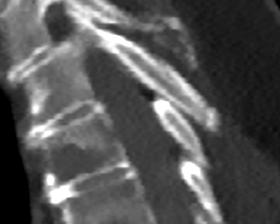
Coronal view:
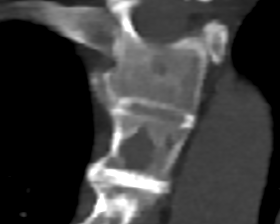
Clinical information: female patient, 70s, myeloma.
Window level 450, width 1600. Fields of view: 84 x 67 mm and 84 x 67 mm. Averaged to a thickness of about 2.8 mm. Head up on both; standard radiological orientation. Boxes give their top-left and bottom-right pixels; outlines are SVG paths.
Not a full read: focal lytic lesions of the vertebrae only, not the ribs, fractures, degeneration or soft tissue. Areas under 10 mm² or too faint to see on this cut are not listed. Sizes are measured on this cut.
Two enlarged CT reformats of a vertebra, sagittal then coronal, monoenergetic 40 keV image; low-dose, no contrast.
Thoracic spine.
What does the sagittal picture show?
Focal osteolytic lesion, 16 by 11 mm, outline M63 143H72L79 149L91 147L104 159L90 172H81L68 180H61L54 171L50 158L51 149Z.
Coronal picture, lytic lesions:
Focal osteolytic lesion, 14 by 11 mm, outline M143 127L155 146L152 161L142 170L126 168L125 159L119 155V146Z.
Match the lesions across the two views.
The lesion at x1=50 y1=143 x2=104 y2=180 (sagittal) is the one at x1=119 y1=127 x2=155 y2=170 (coronal): 16 mm front to back, 11 mm side to side, 13 mm tall.